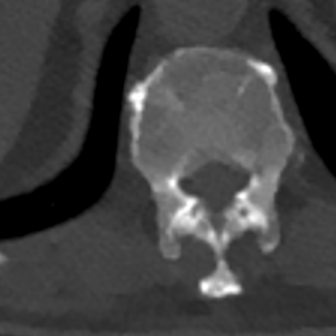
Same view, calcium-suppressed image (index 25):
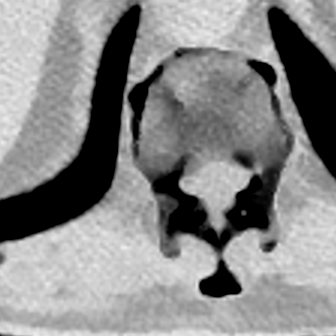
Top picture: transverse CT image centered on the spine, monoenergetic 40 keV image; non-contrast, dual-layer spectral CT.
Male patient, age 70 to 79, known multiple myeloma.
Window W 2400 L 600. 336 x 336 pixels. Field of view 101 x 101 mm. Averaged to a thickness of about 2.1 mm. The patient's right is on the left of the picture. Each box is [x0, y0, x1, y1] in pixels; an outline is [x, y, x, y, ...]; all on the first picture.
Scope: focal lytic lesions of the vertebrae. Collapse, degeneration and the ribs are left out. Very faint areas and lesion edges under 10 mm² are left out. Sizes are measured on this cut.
The slice lies in the thoracic spine.
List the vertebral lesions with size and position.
No focal lytic lesion is marked on this image.